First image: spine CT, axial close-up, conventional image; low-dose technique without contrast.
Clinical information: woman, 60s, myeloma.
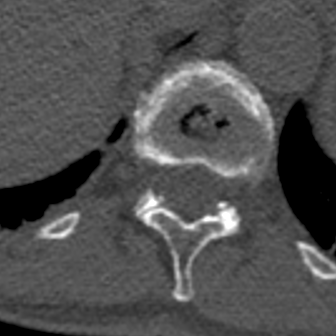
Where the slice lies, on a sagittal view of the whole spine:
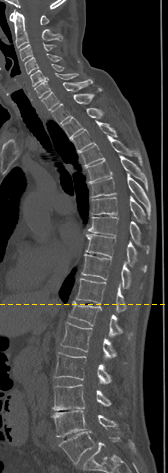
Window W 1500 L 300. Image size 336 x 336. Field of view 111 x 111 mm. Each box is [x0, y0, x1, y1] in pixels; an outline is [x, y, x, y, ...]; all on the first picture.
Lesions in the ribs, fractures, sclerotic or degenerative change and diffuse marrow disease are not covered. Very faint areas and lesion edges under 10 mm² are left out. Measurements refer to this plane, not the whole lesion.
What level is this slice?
The slice cuts parts of T11 and T12.
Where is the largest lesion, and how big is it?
No lytic lesion was outlined on this cut.